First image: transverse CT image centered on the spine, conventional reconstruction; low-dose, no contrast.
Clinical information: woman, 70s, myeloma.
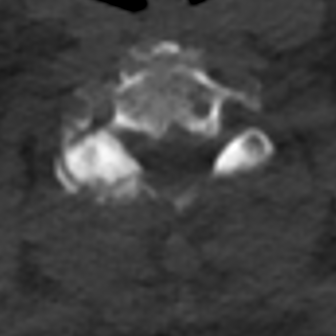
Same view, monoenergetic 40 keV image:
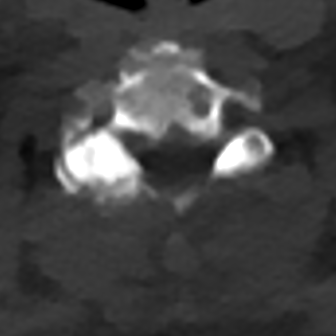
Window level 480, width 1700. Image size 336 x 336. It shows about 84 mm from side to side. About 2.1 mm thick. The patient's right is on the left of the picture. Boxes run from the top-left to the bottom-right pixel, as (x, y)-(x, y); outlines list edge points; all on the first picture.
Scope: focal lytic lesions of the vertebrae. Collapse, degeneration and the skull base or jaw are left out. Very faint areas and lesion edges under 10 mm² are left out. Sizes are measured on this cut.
The slice lies in the cervical spine.
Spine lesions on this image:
- Lytic lesion, 8 by 5 mm, at (187, 86)-(209, 114).